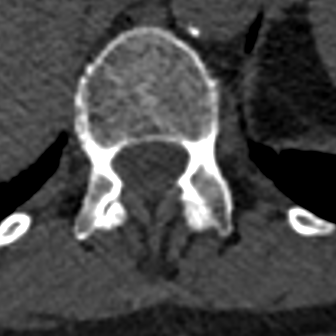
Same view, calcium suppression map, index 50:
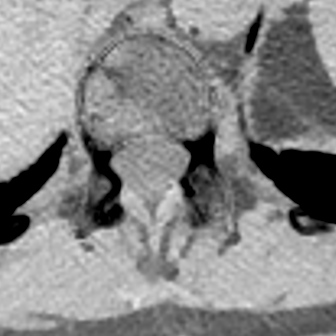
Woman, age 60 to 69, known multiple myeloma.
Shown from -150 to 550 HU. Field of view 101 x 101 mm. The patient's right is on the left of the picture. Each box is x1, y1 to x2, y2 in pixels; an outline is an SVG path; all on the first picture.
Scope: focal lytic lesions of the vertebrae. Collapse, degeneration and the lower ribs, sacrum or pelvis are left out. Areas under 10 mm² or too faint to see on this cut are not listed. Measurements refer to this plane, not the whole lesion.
Top picture: spine CT, axial close-up, conventional image; unenhanced low-dose dual-energy scan.
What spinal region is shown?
Region: thoracic and lumbar spine.
The slice cuts parts of T12 and L1.
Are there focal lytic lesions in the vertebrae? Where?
- 1.0 x 0.7 cm osteolytic lesion, at x1=88 y1=73 x2=113 y2=103.
- 0.8 x 0.6 cm osteolytic lesion, at x1=104 y1=47 x2=129 y2=66.